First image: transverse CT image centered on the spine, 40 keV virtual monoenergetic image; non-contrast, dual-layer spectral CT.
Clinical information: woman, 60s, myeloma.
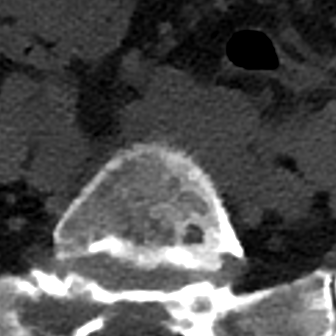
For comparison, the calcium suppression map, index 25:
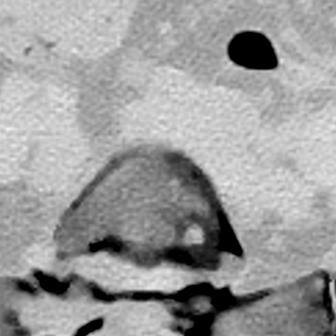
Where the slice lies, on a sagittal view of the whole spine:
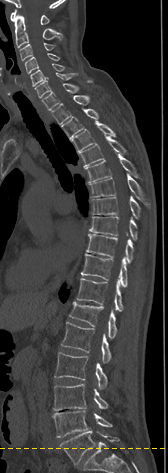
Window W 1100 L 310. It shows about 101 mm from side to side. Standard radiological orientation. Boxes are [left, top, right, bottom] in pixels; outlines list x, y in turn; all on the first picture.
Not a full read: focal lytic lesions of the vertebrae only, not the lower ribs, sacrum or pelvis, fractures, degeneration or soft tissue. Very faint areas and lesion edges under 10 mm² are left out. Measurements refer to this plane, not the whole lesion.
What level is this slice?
The slice passes through L5.
Vertebra: [53, 144, 240, 267].
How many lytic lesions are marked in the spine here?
One focal lytic lesion.
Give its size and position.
- Focal lytic lesion, 6 x 5 mm, at [183, 227, 201, 242].